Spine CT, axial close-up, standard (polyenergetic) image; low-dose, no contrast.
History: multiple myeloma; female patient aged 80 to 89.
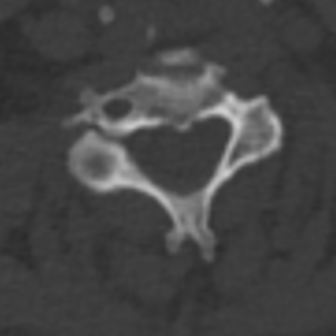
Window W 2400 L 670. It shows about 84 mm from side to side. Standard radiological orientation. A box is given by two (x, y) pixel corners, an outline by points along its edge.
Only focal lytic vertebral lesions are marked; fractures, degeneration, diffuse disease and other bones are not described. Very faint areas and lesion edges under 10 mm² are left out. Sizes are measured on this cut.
Cervical spine.
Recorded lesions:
No focal lytic lesion is marked on this image.